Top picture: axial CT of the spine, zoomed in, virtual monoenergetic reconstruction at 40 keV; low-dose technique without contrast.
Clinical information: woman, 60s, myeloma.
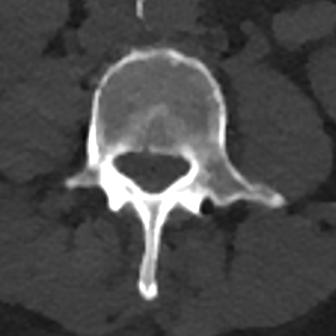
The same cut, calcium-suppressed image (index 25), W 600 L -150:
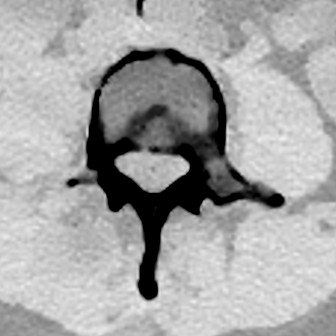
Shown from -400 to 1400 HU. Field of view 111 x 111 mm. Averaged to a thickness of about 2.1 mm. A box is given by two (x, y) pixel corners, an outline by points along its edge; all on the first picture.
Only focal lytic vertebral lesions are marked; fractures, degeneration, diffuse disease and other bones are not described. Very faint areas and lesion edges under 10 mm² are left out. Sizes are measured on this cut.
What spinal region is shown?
Lumbar spine.
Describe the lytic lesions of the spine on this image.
No lytic lesion is recorded on this cut.